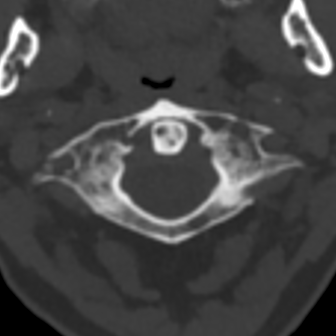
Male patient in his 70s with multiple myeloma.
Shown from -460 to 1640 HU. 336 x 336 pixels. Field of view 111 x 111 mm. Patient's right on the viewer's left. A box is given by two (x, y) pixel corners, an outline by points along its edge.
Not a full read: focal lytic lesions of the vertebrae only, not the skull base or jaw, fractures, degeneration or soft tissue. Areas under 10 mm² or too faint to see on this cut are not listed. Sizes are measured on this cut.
Transverse CT image centered on the spine, standard (polyenergetic) image; unenhanced low-dose dual-energy scan.
Levels in the slice: C1 and C2.
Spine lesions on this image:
No lytic lesion is recorded on this cut.